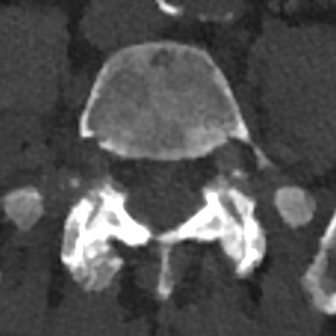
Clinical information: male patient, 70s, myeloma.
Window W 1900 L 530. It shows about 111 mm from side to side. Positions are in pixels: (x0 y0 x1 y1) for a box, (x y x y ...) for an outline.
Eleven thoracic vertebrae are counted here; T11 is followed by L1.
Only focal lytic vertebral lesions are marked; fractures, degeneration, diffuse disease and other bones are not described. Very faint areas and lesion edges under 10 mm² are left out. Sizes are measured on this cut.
Axial CT slice, enlarged on the vertebra, monoenergetic 40 keV image; non-contrast, dual-layer spectral CT.
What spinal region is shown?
The slice lies in the lumbar spine.
The vertebra's cross-section is at (79 42 264 295).
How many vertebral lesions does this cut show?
One lytic lesion.
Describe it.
Lytic lesion, 8 mm, outline (162 49 172 54 173 60 166 67 151 64 153 55).